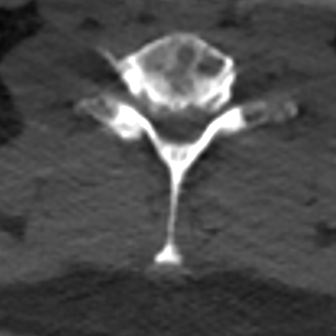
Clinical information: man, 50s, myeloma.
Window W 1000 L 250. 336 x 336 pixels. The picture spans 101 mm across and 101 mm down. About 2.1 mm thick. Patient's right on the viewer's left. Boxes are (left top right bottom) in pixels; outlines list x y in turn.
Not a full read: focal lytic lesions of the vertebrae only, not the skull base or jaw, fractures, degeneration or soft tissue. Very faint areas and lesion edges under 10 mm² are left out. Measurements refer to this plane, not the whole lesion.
Spine CT, axial close-up, standard (polyenergetic) image; unenhanced low-dose dual-energy scan.
The slice lies in the cervical spine.
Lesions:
Focal osteolytic lesion, 10 by 4 mm, seen as 2 separate areas, of which the first was measured, (175 46 193 78) and (197 56 222 71).